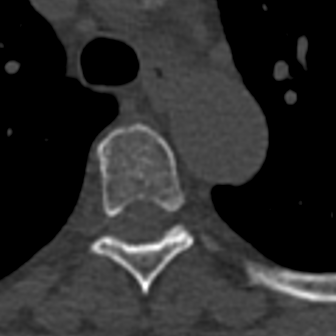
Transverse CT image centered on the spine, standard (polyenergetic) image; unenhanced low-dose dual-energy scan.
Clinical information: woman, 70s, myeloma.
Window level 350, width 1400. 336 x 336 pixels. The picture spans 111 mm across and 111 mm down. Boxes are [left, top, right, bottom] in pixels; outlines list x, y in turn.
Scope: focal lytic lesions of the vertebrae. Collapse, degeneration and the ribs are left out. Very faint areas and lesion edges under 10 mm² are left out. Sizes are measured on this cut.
Region: thoracic spine.
Level: T5.
T5 lies at [92, 124, 192, 292].
Lesions:
No lytic lesion was outlined on this cut.